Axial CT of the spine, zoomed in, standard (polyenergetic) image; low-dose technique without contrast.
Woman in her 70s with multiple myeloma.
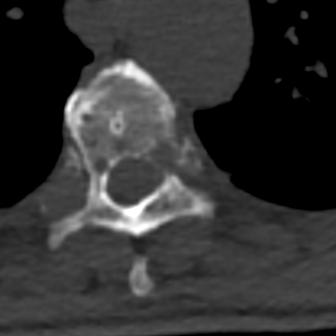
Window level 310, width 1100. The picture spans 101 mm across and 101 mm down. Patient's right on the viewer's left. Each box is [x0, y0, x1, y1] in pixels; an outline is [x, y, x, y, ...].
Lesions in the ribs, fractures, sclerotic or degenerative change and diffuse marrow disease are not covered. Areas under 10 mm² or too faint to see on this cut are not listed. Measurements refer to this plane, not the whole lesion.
Region: thoracic spine.
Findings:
Osteolytic lesion, 0.7 x 0.6 cm, at [149, 144, 171, 162].